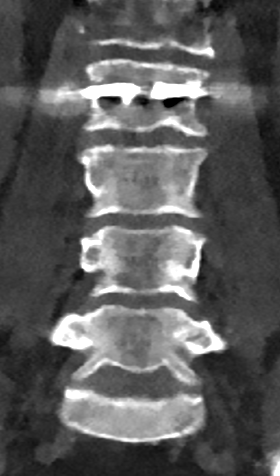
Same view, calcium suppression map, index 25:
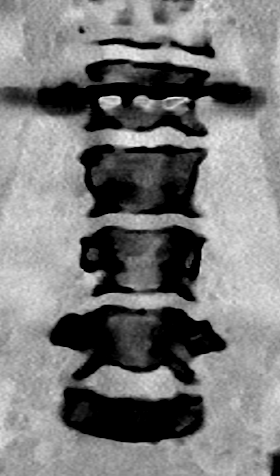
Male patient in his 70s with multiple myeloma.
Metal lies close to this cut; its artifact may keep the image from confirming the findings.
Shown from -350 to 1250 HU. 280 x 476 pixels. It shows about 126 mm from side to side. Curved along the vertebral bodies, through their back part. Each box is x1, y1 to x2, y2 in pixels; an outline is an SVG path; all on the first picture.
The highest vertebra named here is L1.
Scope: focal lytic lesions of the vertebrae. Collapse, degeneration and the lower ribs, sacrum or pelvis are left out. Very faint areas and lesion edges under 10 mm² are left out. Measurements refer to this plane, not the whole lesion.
Top picture: coronal reconstruction of a spine CT, virtual monoenergetic reconstruction at 40 keV; non-contrast, dual-layer spectral CT.
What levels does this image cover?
Vertebrae in view: L1 to L5.
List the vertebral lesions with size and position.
No lytic lesion was outlined on this cut.